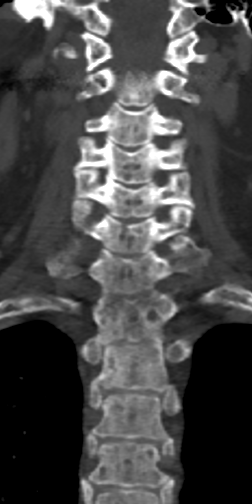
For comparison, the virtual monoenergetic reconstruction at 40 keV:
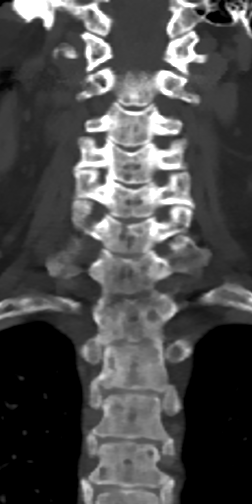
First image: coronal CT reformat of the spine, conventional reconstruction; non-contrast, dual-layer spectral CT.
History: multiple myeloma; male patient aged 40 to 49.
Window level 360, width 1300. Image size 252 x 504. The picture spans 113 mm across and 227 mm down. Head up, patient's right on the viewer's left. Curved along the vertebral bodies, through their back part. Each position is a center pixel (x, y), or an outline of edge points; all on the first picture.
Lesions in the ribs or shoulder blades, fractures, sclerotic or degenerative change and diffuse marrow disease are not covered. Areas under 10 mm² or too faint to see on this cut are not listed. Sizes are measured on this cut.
The image shows C1 to T5.
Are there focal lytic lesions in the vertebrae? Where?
[{"label": "osteolytic lesion", "size": "5 x 4 mm", "location": "center (152, 314)"}]